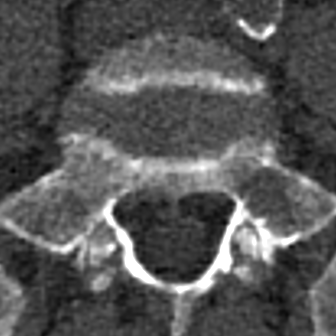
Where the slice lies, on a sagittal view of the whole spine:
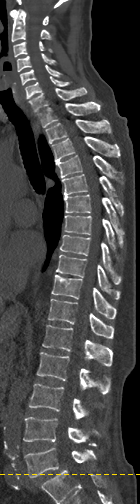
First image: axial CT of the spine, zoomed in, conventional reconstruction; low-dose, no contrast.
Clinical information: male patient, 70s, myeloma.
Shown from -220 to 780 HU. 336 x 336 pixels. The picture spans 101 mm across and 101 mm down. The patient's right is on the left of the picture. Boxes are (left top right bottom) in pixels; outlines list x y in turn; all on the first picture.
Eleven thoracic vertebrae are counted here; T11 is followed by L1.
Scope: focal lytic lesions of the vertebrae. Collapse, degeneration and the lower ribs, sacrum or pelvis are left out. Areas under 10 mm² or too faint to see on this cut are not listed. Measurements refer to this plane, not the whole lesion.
This is L5.
The vertebra's cross-section is at (87 33 268 289).
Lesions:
No lytic lesion is recorded on this cut.